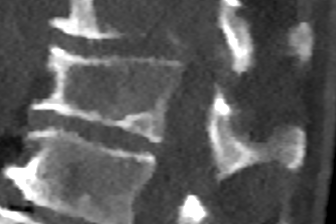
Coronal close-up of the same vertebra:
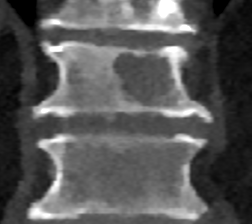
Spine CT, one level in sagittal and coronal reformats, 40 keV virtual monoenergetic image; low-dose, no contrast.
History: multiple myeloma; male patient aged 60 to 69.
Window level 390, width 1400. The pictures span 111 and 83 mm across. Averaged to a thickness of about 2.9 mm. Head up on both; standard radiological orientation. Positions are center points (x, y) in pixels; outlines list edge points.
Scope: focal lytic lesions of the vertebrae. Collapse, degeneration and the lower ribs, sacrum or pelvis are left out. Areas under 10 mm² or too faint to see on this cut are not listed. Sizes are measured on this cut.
Region: thoracic and lumbar spine.
The pictures are centered on T12. Also in view: T11, L1 and L2.
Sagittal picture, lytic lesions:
Partly visible focal osteolytic lesion, outline (93, 0) (175, 0) (175, 7) (172, 22) (165, 32) (120, 32) (111, 26) (104, 30) (99, 28). Focal osteolytic lesion, 18 x 15 mm, at center (90, 87). Focal osteolytic lesion, 12 x 5 mm, outline (72, 162) (82, 163) (77, 168) (79, 180) (76, 197) (72, 194) (63, 194) (69, 189) (66, 185) (72, 174) (67, 165).
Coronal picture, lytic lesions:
Focal osteolytic lesion, partly visible, at center (140, 6). 20 x 17 mm focal osteolytic lesion, at center (141, 79).
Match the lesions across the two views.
The lesion at center (90, 87) (sagittal) is the one at center (141, 79) (coronal): 17 mm front to back, 19 mm side to side, 17 mm tall.